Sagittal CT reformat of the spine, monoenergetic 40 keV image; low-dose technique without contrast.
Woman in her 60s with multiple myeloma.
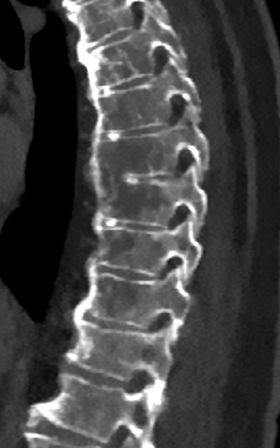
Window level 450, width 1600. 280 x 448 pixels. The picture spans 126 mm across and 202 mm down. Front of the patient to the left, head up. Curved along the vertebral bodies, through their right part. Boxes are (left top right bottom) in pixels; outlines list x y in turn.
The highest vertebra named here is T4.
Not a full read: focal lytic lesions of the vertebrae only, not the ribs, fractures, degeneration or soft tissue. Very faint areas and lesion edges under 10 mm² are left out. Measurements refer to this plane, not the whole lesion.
Levels shown: T4 to L1.
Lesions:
- 6 by 4 mm focal osteolytic lesion, at (104 46 116 55).
- 10 by 8 mm focal osteolytic lesion, in 2 parts (size of the first), (127 50 147 66) and (121 66 130 77).
- 29 by 19 mm focal osteolytic lesion, in 2 parts (size of the first), outline (119 141 148 143 149 150 145 160 147 169 111 170 109 173 111 191 109 192 102 185 102 168 109 166 101 162 100 149 114 148) and outline (120 182 132 187 132 192 143 187 147 198 153 194 155 189 158 196 165 201 161 202 157 209 153 209 149 205 144 205 137 214 127 218 119 213 118 208 113 206 113 200 117 197 115 189).
- 14 by 8 mm focal osteolytic lesion, outline (123 233 128 233 133 238 133 243 130 248 115 253 111 259 108 255 110 244 112 241 121 238).
- 18 by 14 mm focal osteolytic lesion, outline (111 281 117 281 119 284 121 282 126 282 137 287 134 303 123 303 116 297 114 299 112 308 116 311 113 314 106 311 108 305 104 300 111 297 113 294 113 285).
- 7 by 6 mm focal osteolytic lesion, at (142 349 156 362).
- 8 by 4 mm focal osteolytic lesion, at (136 408 145 424).